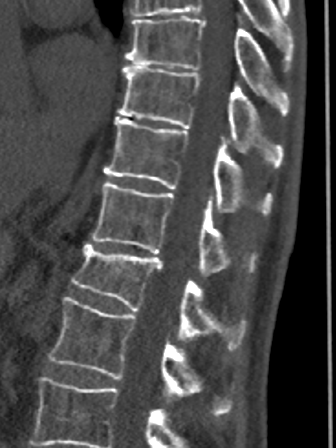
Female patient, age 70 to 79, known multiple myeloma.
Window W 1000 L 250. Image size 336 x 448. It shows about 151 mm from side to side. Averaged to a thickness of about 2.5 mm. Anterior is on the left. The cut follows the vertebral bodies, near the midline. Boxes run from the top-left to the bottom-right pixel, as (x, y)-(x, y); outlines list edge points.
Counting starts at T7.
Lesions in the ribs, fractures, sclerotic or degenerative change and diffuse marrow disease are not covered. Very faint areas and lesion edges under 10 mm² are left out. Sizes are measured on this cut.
Spine CT, sagittal reformat, conventional image; non-contrast, dual-layer spectral CT.
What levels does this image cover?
The image shows T7 to L2.
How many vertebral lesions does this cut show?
Two focal osteolytic lesions.
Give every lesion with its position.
Focal osteolytic lesion, 11 x 5 mm, at (148, 32)-(158, 55).
Focal osteolytic lesion, 9 x 3 mm, seen as 2 separate areas, of which the first was measured, (44, 384)-(50, 403) and (66, 396)-(72, 416).